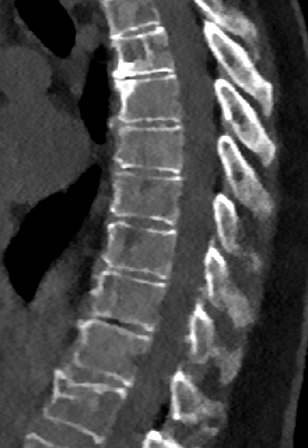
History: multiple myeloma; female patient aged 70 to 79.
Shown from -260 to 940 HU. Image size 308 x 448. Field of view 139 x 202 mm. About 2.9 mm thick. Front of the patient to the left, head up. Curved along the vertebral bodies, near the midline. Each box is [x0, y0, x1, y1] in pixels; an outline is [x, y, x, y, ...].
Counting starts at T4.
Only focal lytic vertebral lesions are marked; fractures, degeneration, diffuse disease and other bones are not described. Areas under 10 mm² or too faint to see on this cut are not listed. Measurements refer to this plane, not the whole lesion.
Spine CT, sagittal reformat, monoenergetic 40 keV image; low-dose, no contrast.
Vertebrae in view: T4 to L1.
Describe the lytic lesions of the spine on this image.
Focal osteolytic lesion, 8 x 6 mm, at [136, 6, 152, 18]. 11 x 9 mm focal osteolytic lesion, in 2 parts (size of the first), [125, 40, 145, 61] and [149, 38, 156, 50]. Focal osteolytic lesion, 10 x 8 mm, at [123, 233, 141, 253]. 6 x 3 mm focal osteolytic lesion, at [104, 276, 111, 289].
In all, four focal osteolytic lesions on this image.